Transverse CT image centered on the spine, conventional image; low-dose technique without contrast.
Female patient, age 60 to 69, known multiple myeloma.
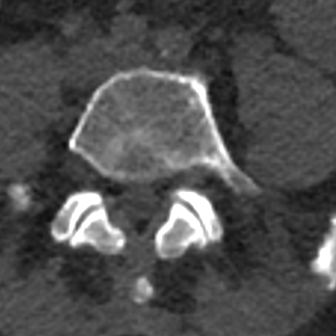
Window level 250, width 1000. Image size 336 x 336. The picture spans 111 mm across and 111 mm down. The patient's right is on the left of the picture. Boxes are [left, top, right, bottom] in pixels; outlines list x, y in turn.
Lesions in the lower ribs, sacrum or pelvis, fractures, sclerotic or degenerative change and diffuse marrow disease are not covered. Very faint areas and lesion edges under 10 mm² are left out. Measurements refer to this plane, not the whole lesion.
The slice lies in the lumbar spine.
The vertebra's cross-section is at [70, 68, 255, 257].
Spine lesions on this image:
No lytic lesion is recorded on this cut.